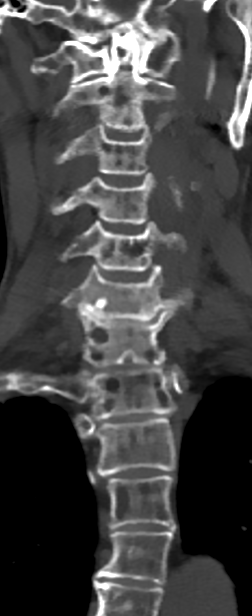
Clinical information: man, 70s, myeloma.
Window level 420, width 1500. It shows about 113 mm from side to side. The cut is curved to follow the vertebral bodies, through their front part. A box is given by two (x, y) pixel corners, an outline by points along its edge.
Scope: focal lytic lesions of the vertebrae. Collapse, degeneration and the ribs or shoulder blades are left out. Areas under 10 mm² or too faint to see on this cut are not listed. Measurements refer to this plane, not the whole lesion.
Spine CT, coronal reformat, virtual monoenergetic reconstruction at 40 keV; low-dose, no contrast.
Vertebrae in view: C1 to T5.
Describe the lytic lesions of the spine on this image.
- 1.0 x 0.5 cm osteolytic lesion, at (35, 57)-(57, 68).
- 1.5 x 0.7 cm osteolytic lesion, outline (169, 39) (173, 42) (170, 53) (160, 69) (153, 68) (148, 61) (152, 58) (152, 55) (156, 50).
- 1.6 x 1.0 cm osteolytic lesion, outline (120, 85) (123, 86) (125, 89) (124, 92) (127, 95) (130, 93) (129, 88) (134, 91) (130, 101) (122, 107) (113, 104) (115, 95) (111, 91) (105, 95) (101, 95) (98, 92) (98, 89) (102, 87) (108, 87) (111, 90).
- 0.5 x 0.4 cm osteolytic lesion, at (117, 47)-(125, 57).
- 0.6 x 0.3 cm osteolytic lesion, at (148, 85)-(160, 91).
- 1.1 x 0.4 cm osteolytic lesion, in 2 parts (size of the first), (114, 146)-(137, 154) and (102, 143)-(112, 151).
- 0.4 x 0.3 cm osteolytic lesion, at (91, 186)-(99, 193).
- 0.9 x 0.4 cm osteolytic lesion, in 2 parts (size of the first), (117, 192)-(136, 201) and (125, 204)-(136, 211).
- 0.8 x 0.5 cm osteolytic lesion, at (102, 243)-(114, 258).
- 1.3 x 0.8 cm osteolytic lesion, at (121, 240)-(148, 258).
- 0.8 x 0.7 cm osteolytic lesion, at (91, 327)-(108, 342).
- 0.7 x 0.5 cm osteolytic lesion, at (91, 347)-(103, 360).
- 0.7 x 0.5 cm osteolytic lesion, at (143, 350)-(157, 360).
- 0.6 x 0.4 cm osteolytic lesion, at (103, 399)-(114, 410).
- 1.2 x 0.6 cm osteolytic lesion, in 2 parts (size of the first), (126, 375)-(147, 394) and (106, 378)-(118, 392).
- 1.5 x 0.5 cm osteolytic lesion, at (154, 375)-(168, 406).
- 0.8 x 0.4 cm osteolytic lesion, in 2 parts (size of the first), (129, 433)-(138, 448) and (118, 448)-(127, 460).
- 0.4 x 0.4 cm osteolytic lesion, at (144, 427)-(153, 435).
- 1.4 x 0.6 cm osteolytic lesion, at (115, 487)-(129, 518).
- 0.7 x 0.5 cm osteolytic lesion, at (139, 483)-(153, 495).
- 2.4 x 1.6 cm osteolytic lesion, outline (158, 536) (164, 538) (164, 544) (162, 546) (162, 556) (156, 560) (157, 571) (155, 573) (148, 573) (144, 567) (140, 570) (121, 570) (119, 562) (124, 554) (129, 560) (136, 560) (139, 558) (150, 559) (152, 557) (152, 553) (149, 549) (143, 548) (135, 543) (139, 537).